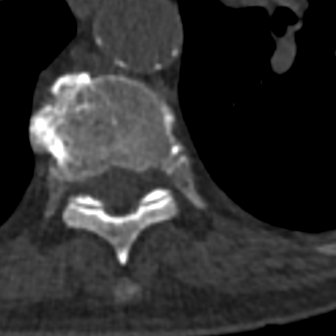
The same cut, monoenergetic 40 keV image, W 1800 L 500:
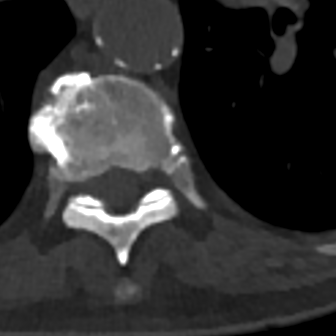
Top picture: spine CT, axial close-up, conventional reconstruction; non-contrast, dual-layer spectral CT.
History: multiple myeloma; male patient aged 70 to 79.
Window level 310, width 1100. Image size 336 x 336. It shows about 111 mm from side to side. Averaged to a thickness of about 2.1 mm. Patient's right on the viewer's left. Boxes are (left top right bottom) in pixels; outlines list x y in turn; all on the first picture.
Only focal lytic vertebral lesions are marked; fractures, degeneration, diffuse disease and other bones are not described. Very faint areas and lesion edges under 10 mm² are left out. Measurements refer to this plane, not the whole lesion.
The slice lies in the thoracic spine.
Vertebra: (33 72 179 262).
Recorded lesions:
No lytic lesion is recorded on this cut.